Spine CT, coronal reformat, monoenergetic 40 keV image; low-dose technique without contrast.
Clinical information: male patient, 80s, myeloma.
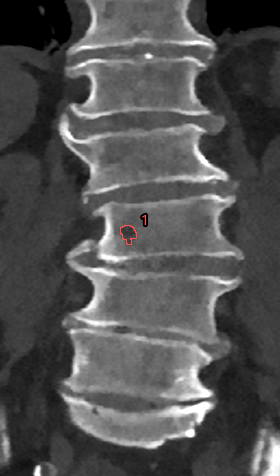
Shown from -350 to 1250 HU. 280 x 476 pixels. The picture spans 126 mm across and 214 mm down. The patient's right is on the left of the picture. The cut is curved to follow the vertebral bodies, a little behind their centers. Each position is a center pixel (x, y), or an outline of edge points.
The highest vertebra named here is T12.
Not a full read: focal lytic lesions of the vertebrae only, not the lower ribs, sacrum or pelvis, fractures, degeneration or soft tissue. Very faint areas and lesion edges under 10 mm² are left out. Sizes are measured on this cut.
Vertebrae in view: T12 to L5.
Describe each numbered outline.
1. 0.8 x 0.6 cm focal osteolytic lesion, at center (128, 234).